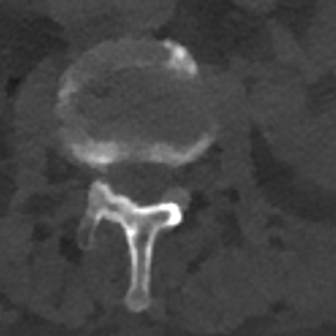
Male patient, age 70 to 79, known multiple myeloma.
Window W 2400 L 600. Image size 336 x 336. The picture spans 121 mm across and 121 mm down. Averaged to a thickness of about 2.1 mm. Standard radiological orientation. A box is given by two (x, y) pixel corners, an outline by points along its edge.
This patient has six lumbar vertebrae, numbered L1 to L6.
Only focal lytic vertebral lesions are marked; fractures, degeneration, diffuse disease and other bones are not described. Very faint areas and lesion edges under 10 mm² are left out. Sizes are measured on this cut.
Axial CT slice, enlarged on the vertebra, monoenergetic 40 keV image; non-contrast, dual-layer spectral CT.
Region: lumbar spine.
Findings:
No lytic lesion was outlined on this cut.